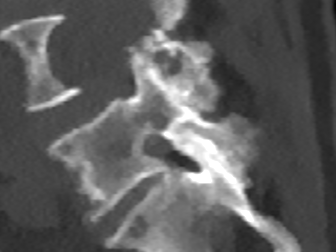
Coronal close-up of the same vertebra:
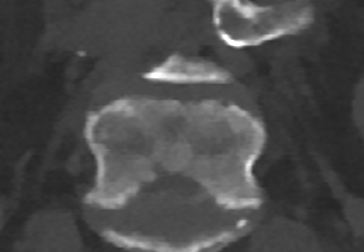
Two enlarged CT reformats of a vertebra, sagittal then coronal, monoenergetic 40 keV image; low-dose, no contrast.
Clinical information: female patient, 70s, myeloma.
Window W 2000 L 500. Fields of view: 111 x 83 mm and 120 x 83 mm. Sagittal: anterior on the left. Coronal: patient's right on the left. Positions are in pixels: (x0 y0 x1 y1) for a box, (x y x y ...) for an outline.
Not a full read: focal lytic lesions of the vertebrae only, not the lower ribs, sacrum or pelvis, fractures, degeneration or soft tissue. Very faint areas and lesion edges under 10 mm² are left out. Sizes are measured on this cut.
Lumbar spine.
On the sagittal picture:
[{"label": "focal lytic lesion", "size": "25 x 14 mm", "location": "outline (65 23 70 28 61 39 60 45 76 66 96 71 103 77 102 87 85 89 66 86 53 75 49 66 49 59 52 55 49 50 49 35 57 26)"},
{"label": "focal lytic lesion", "size": "5 x 4 mm", "location": "(167 59 181 73)"},
{"label": "focal lytic lesion", "size": "12 x 5 mm", "location": "(97 140 131 155)"}]
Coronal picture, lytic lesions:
[{"label": "focal lytic lesion", "size": "16 x 5 mm", "location": "(107 138 155 154)"},
{"label": "focal lytic lesion", "size": "19 x 8 mm", "location": "(142 170 200 195)"},
{"label": "focal lytic lesion", "size": "8 x 6 mm", "location": "(163 117 182 138)"},
{"label": "focal lytic lesion", "size": "19 x 5 mm", "location": "(189 140 247 154)"}]
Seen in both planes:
The lesion at (97 140 131 155) (sagittal) is the one at (107 138 155 154) (coronal): 11 mm front to back, 16 mm side to side, 5 mm tall.